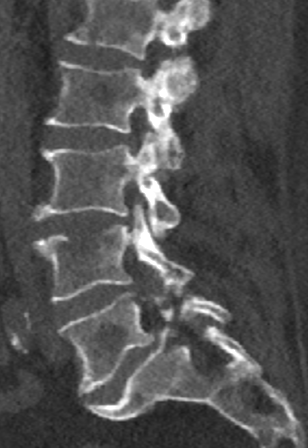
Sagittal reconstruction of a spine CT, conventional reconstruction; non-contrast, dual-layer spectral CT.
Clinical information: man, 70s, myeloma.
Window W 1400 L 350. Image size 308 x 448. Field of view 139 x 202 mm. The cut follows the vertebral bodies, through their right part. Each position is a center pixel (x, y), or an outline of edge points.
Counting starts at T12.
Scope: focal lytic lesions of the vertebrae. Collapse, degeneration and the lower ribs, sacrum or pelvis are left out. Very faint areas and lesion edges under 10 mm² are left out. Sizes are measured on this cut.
Levels shown: T12 to L5.
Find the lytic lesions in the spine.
Focal lytic lesion, 13 x 9 mm, at center (101, 95). Focal lytic lesion, 13 x 6 mm, at center (75, 247). Focal lytic lesion, 18 x 13 mm, at center (109, 340).
Total: three focal lytic lesions. Largest: 18 x 13 mm.